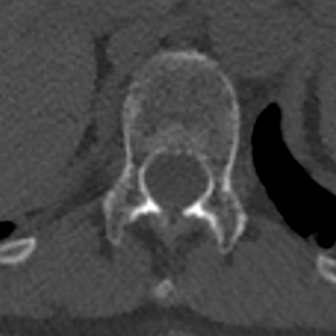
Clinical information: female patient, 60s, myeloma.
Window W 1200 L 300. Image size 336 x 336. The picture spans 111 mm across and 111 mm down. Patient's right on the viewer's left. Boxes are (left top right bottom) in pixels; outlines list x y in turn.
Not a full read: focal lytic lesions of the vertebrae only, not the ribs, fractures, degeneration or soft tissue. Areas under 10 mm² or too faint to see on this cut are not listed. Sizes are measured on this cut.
Transverse CT image centered on the spine, 80 keV virtual monoenergetic image; low-dose, no contrast.
Region: thoracic spine.
Vertebra: (103 52 247 250).
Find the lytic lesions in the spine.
Lytic lesion, 6 mm, at (132 150 145 167).
Lytic lesion, 6 mm, at (160 76 170 92).
Lytic lesion, 4 mm, at (213 159 226 167).